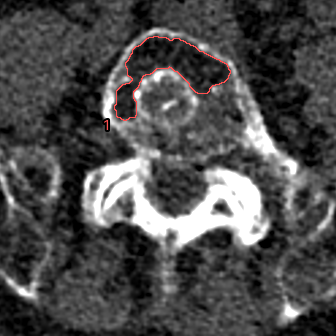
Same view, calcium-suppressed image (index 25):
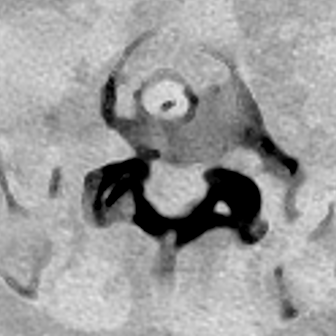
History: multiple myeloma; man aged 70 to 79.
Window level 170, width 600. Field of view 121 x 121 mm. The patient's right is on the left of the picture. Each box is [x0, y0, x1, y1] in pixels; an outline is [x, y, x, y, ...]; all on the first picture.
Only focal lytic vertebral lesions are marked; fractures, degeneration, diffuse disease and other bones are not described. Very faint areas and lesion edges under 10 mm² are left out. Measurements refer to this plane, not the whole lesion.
First image: transverse CT image centered on the spine, conventional image; unenhanced low-dose dual-energy scan.
Region: lumbar spine.
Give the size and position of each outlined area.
1. 44 mm focal lytic lesion, outline [154, 37, 178, 39, 225, 64, 229, 72, 223, 81, 212, 84, 206, 92, 198, 92, 171, 66, 156, 67, 141, 76, 132, 91, 135, 114, 124, 119, 117, 115, 115, 106, 117, 91, 133, 80, 126, 63, 136, 47].